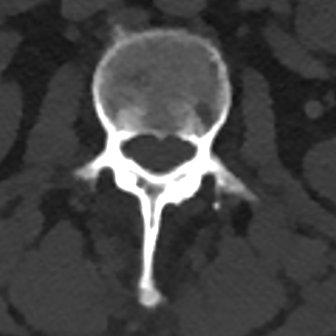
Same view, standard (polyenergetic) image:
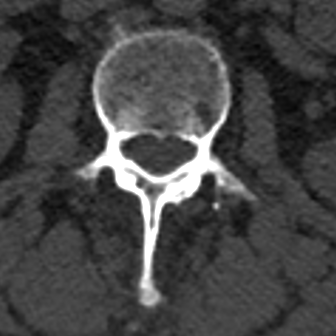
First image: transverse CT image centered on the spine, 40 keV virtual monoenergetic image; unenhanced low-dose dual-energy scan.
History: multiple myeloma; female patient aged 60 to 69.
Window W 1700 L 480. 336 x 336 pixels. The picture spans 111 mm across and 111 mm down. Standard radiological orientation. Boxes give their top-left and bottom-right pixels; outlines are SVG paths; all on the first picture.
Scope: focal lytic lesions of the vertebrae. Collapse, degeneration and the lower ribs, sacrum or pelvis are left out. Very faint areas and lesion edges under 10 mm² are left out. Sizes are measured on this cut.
Region: lumbar spine.
This is L2.
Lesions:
[{"label": "focal osteolytic lesion", "size": "9 x 5 mm", "location": "outline M201 102L207 104L214 113V121L211 125H207L198 116L195 106Z"}]